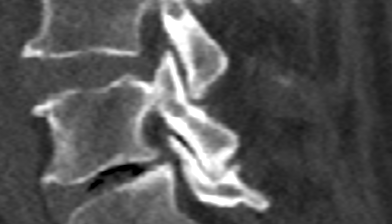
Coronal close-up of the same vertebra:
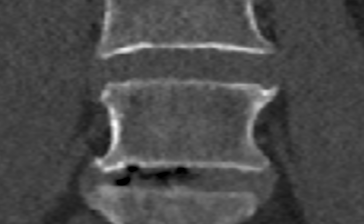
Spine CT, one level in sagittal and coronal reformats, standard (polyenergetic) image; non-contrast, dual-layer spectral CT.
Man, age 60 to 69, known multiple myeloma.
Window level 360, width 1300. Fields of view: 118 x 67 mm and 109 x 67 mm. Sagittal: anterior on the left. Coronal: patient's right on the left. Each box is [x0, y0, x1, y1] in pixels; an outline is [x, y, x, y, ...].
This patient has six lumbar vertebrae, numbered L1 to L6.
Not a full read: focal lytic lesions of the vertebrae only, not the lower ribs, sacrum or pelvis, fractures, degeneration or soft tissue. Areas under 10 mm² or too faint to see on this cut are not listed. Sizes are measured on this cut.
The pictures show the lumbar spine.
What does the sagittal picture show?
13 x 6 mm osteolytic lesion, at [93, 89, 119, 128].
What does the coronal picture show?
- 10 x 5 mm osteolytic lesion, at [124, 93, 142, 125].
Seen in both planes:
The lesion at [93, 89, 119, 128] (sagittal) is the one at [124, 93, 142, 125] (coronal): 8 mm front to back, 6 mm side to side, 12 mm tall.